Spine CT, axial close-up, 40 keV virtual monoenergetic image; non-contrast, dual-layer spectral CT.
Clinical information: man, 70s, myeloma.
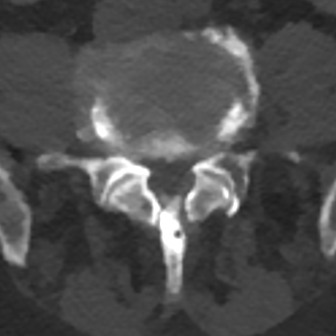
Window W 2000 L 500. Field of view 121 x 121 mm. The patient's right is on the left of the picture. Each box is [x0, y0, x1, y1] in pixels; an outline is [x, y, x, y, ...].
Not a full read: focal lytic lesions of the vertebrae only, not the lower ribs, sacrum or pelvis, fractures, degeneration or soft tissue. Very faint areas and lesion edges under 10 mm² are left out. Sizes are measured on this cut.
The slice lies in the lumbar spine.
The slice cuts parts of L4 and L5.
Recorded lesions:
No lytic lesion was outlined on this cut.